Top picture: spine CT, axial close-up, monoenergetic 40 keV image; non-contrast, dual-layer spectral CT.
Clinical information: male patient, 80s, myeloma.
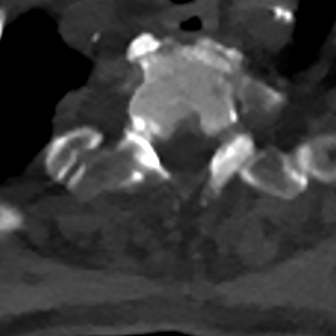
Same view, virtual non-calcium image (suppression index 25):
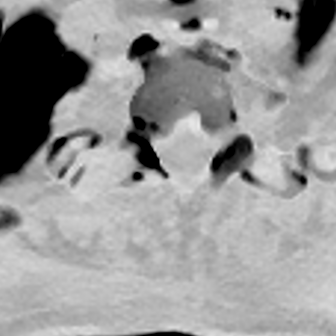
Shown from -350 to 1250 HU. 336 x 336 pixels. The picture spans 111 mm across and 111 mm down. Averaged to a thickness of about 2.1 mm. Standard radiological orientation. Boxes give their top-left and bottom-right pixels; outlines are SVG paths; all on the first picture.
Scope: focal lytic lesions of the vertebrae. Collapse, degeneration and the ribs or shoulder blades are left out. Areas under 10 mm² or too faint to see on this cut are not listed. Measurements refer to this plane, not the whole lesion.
Cervical and thoracic spine.
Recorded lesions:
No lytic lesion was outlined on this cut.